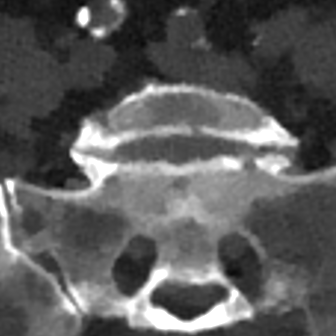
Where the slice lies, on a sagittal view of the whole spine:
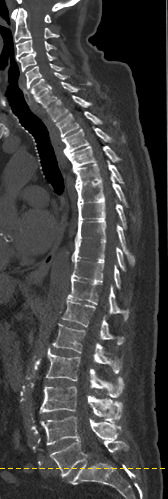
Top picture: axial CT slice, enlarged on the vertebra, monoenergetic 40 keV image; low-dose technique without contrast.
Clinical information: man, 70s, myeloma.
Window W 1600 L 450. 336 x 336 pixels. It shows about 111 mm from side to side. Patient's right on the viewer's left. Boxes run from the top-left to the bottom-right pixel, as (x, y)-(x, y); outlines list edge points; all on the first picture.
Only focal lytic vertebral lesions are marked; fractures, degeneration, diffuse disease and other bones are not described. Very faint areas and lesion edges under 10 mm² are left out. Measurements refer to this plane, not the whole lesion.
Level: L5.
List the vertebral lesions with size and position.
[{"label": "lytic lesion", "size": "6 x 5 mm", "location": "(91, 108)-(107, 126)"}]